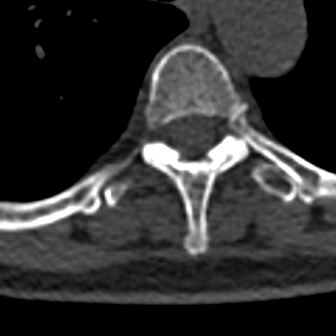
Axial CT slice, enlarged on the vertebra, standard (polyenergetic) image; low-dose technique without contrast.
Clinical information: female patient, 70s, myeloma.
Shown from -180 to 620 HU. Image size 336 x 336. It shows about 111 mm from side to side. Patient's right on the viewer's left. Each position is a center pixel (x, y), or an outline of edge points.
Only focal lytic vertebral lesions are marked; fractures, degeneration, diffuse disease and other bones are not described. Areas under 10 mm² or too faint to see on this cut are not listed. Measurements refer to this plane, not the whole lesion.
The slice lies in the thoracic spine.
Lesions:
No lytic lesion is recorded on this cut.